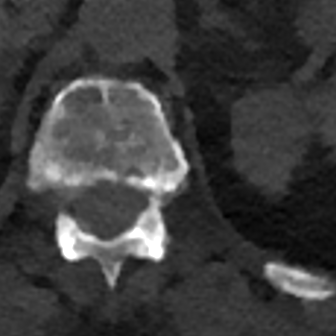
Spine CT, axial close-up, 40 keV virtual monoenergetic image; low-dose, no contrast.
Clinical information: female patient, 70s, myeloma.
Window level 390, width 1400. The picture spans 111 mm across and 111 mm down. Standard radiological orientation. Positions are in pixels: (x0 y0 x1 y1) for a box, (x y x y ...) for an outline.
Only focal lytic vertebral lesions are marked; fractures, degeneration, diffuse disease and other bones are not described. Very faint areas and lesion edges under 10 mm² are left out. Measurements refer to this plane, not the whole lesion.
Region: thoracic spine.
Findings:
| Finding | Size | Location |
|---|---|---|
| focal lytic lesion | 9 x 5 mm | (76 89 101 103) |